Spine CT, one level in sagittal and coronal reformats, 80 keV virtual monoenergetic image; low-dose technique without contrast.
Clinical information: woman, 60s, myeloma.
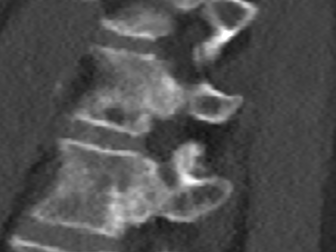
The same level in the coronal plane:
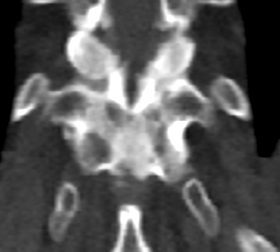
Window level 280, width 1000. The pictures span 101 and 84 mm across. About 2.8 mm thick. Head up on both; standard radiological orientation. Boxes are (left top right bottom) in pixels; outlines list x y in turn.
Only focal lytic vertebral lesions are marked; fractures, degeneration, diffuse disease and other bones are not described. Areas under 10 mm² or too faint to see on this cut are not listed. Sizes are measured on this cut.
Thoracic and lumbar spine.
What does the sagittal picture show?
| Finding | Size | Location |
|---|---|---|
| osteolytic lesion | 6 x 5 mm | (106 106 124 123) |
| osteolytic lesion | 5 x 4 mm | (202 97 219 109) |
| osteolytic lesion | 4 x 3 mm | (97 176 108 189) |
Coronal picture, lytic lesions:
| Finding | Size | Location |
|---|---|---|
| osteolytic lesion | 6 x 4 mm | (180 97 197 109) |
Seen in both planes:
Sagittal (202 97 219 109) matches coronal (180 97 197 109); AP 5 mm, transverse 5 mm, craniocaudal 4 mm.